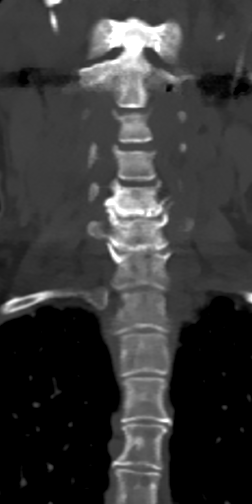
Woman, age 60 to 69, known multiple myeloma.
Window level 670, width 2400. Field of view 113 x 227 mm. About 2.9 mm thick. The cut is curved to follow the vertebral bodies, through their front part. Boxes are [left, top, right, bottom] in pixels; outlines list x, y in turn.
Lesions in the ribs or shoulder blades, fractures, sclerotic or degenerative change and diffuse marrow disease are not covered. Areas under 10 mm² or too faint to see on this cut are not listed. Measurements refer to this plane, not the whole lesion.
Spine CT, coronal reformat, monoenergetic 40 keV image; non-contrast, dual-layer spectral CT.
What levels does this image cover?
Vertebrae in view: C1 to T5.
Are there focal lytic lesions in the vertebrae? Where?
No focal lytic lesion is marked on this image.